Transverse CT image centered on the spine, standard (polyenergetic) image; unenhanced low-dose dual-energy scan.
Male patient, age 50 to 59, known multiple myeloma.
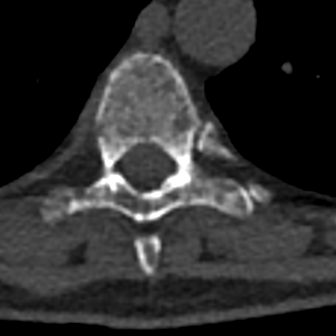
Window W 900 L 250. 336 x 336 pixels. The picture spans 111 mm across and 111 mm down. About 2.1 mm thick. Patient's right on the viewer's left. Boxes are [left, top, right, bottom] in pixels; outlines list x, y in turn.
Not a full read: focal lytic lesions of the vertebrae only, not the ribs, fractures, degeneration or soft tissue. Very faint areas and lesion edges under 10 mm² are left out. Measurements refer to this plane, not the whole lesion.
The slice lies in the thoracic spine.
The slice cuts parts of T6 and T7.
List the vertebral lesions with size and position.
10 by 6 mm focal osteolytic lesion, at [173, 108, 190, 136].
Summary: one focal osteolytic lesion.